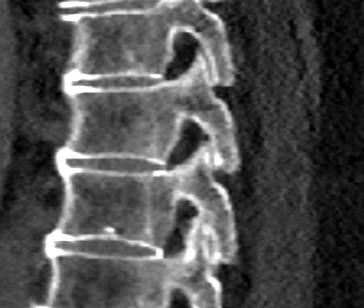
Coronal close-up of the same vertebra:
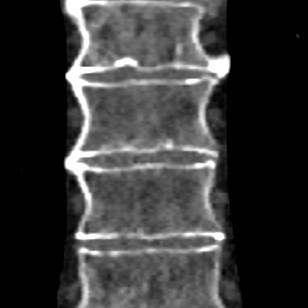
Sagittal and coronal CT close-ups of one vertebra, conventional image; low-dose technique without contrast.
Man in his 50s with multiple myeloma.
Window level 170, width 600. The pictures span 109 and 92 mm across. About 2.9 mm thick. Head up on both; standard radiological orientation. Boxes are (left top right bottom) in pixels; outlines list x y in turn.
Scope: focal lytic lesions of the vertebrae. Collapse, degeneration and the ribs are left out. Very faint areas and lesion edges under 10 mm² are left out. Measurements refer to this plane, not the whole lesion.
Thoracic spine.
Centered on T8. Neighbors in view: T7, T9 and T10.
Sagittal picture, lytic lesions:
| Label | Size on this cut | Position |
|---|---|---|
| lytic lesion | 14 mm, mean about 10 HU | (92 104 138 123) |
| lytic lesion | partly visible | outline (89 277 91 278 83 286 87 296 84 307 75 307 72 298 75 285) |
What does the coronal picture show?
| Finding | Size | Location |
|---|---|---|
| lytic lesion | 6 mm | (98 25 116 40) |
| lytic lesion | 8 mm | (174 99 195 116) |
| lytic lesion | 10 mm, mean about 10 HU | (98 269 131 292) |
| lytic lesion | 6 mm | (150 277 160 295) |
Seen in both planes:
The lesion at (92 104 138 123) (sagittal) is the one at (174 99 195 116) (coronal): 14 mm front to back, 6 mm side to side, 6 mm tall.